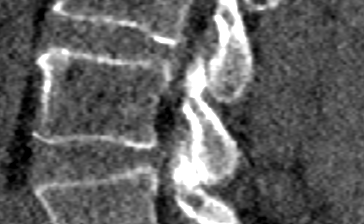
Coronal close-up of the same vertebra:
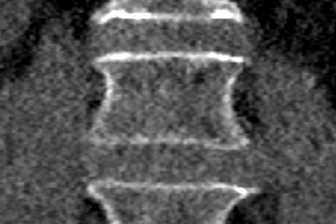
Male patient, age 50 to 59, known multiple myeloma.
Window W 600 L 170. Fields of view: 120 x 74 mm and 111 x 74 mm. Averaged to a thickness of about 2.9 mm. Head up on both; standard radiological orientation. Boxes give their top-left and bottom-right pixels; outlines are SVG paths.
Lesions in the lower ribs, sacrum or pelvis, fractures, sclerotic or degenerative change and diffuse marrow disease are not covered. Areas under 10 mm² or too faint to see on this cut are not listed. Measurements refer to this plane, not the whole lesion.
Sagittal and coronal CT close-ups of one vertebra, standard (polyenergetic) image; non-contrast, dual-layer spectral CT.
Region: lumbar spine.
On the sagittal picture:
0.6 x 0.3 cm focal osteolytic lesion, at x1=65 y1=68 x2=80 y2=80.
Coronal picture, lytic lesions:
0.4 x 0.4 cm focal osteolytic lesion, at x1=192 y1=71 x2=204 y2=82.
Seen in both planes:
Sagittal x1=65 y1=68 x2=80 y2=80 matches coronal x1=192 y1=71 x2=204 y2=82; AP 5 mm, transverse 4 mm, craniocaudal 4 mm.